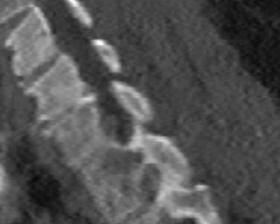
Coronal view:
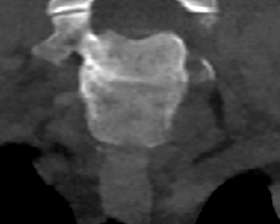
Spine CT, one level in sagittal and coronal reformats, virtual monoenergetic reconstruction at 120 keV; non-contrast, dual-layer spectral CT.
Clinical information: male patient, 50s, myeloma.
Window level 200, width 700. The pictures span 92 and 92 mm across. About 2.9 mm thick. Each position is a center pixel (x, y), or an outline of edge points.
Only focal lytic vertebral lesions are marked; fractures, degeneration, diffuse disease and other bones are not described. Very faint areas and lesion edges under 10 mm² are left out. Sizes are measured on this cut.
Region: cervical and thoracic spine.
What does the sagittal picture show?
[{"label": "lytic lesion", "size": "13 mm", "location": "center (121, 161)"}]
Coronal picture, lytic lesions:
No lytic lesion is recorded on this cut.